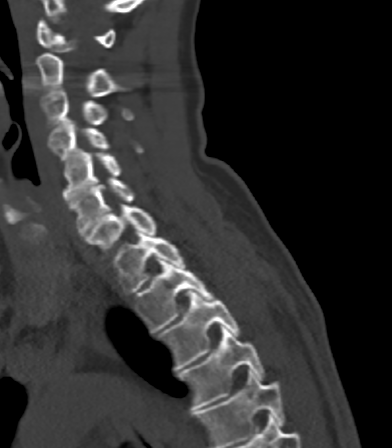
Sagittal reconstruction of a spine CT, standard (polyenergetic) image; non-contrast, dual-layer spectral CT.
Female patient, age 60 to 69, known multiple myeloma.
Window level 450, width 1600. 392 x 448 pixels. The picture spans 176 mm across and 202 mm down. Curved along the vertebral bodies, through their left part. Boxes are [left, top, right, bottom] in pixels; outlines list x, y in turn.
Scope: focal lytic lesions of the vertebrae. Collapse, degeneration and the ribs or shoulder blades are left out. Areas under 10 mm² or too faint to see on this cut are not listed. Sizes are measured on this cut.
The image shows C1 to T6.
Spine lesions on this image:
No lytic lesion was outlined on this cut.